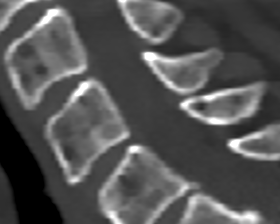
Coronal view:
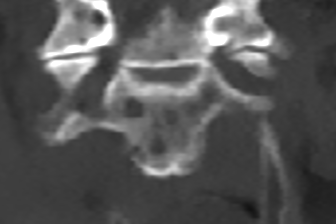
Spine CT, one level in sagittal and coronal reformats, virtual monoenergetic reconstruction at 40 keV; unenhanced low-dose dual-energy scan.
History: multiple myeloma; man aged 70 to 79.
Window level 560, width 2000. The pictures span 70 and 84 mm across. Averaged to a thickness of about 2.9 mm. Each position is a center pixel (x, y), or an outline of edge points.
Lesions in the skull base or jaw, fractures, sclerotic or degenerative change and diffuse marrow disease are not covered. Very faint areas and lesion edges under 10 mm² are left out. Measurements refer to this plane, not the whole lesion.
The pictures show the cervical spine.
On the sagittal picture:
Focal osteolytic lesion, 0.4 x 0.3 cm, at center (25, 49).
Focal osteolytic lesion, 1.0 x 0.4 cm, at center (65, 140).
Focal osteolytic lesion, 0.6 x 0.5 cm, at center (131, 185).
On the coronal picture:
- Focal osteolytic lesion, 0.6 x 0.5 cm, at center (132, 107).
- Focal osteolytic lesion, 1.5 x 0.6 cm, seen as 2 separate areas, of which the first was measured, outline (204, 83) (219, 92) (219, 101) (195, 114) (182, 111) (176, 123) (167, 123) (164, 116) (166, 110) (193, 102) and center (157, 145).